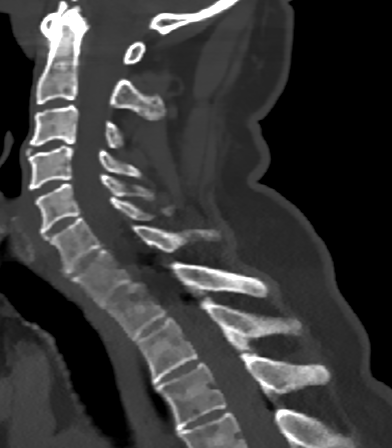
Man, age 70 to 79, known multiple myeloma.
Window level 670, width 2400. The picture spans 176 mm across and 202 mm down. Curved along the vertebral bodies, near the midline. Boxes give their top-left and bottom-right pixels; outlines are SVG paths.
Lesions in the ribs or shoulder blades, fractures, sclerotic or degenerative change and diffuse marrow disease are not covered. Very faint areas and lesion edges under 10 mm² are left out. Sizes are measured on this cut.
Spine CT, sagittal reformat, virtual monoenergetic reconstruction at 40 keV; low-dose, no contrast.
The image shows C1 to T4.
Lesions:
Osteolytic lesion, 0.4 x 0.3 cm, at x1=130 y1=294 x2=138 y2=301.